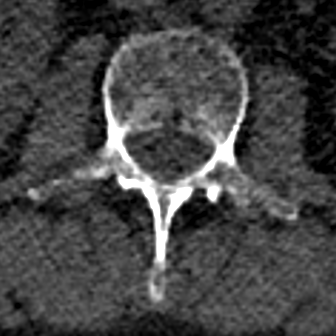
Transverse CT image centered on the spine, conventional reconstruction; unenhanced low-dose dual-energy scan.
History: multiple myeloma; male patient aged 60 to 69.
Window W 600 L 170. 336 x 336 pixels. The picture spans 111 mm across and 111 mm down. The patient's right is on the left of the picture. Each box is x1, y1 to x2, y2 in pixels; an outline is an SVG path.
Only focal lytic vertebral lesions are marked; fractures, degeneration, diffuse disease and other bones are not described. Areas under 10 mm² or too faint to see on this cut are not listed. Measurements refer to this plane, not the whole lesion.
Region: lumbar spine.
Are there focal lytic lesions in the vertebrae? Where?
[{"label": "osteolytic lesion", "size": "8 x 5 mm", "location": "x1=111 y1=80 x2=127 y2=103"},
{"label": "osteolytic lesion", "size": "15 x 9 mm", "location": "x1=211 y1=68 x2=238 y2=113"}]